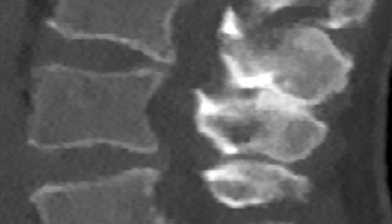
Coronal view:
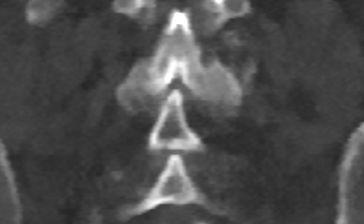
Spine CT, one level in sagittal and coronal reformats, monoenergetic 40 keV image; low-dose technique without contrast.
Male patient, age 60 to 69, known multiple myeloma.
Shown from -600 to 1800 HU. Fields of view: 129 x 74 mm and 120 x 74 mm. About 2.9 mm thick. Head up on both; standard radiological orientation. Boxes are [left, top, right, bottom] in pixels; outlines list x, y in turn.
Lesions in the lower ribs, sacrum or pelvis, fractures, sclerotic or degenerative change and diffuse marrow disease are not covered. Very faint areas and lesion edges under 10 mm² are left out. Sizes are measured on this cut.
Lumbar spine.
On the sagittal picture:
Focal lytic lesion, 10 x 6 mm, at [230, 121, 259, 142].
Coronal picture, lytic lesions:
Focal lytic lesion, 6 x 5 mm, at [162, 122, 178, 137].
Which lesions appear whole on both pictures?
Sagittal [230, 121, 259, 142] matches coronal [162, 122, 178, 137]; AP 10 mm, transverse 5 mm, craniocaudal 7 mm.